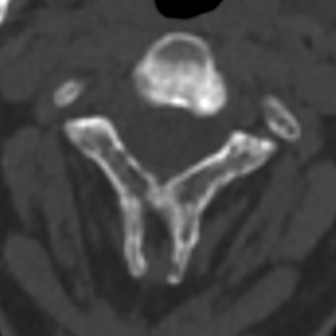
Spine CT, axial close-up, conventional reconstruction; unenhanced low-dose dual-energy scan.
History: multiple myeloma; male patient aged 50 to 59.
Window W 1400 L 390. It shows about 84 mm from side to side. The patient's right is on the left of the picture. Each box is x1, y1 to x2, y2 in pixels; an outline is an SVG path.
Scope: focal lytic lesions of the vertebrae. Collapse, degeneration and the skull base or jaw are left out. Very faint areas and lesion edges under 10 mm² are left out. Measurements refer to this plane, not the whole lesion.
Level: C2.
Vertebra: x1=54 y1=33 x2=299 y2=282.
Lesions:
No lytic lesion was outlined on this cut.